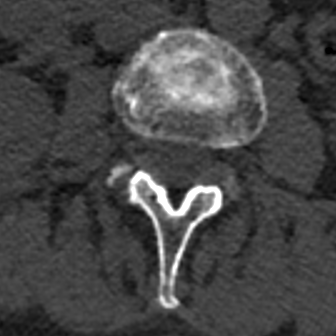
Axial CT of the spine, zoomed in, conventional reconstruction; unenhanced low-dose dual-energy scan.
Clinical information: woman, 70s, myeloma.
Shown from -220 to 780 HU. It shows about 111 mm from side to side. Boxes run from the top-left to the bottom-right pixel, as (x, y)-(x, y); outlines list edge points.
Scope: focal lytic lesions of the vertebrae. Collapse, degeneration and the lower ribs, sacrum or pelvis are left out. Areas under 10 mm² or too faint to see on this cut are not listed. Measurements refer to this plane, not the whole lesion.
Lumbar spine.
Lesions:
9 mm focal osteolytic lesion, at (165, 223)-(179, 250).
8 mm focal osteolytic lesion, at (245, 106)-(259, 129).